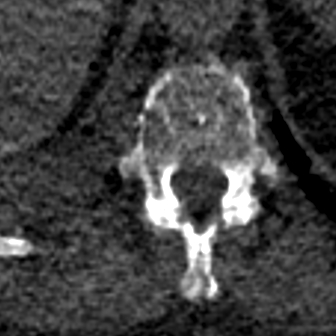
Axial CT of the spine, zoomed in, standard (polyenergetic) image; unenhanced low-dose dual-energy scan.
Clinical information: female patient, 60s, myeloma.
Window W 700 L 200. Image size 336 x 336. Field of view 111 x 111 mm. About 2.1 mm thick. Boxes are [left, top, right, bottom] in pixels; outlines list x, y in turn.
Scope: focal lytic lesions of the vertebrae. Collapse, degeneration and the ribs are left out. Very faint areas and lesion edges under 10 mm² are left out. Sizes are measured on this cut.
The slice lies in the thoracic spine.
Vertebra: [134, 62, 266, 218].
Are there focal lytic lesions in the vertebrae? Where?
Focal lytic lesion, 12 by 7 mm, in 2 parts (size of the first), [143, 110, 165, 144] and [174, 110, 195, 126]. Focal lytic lesion, 6 by 3 mm, at [232, 107, 242, 123].
In all, two focal lytic lesions on this image. The largest measures 12 by 7 mm.